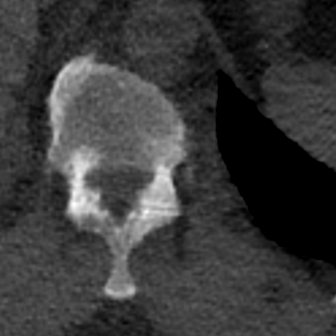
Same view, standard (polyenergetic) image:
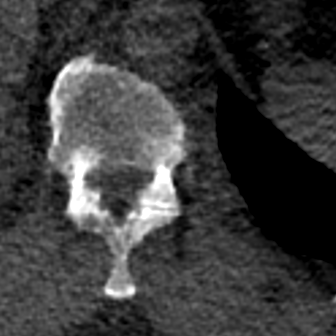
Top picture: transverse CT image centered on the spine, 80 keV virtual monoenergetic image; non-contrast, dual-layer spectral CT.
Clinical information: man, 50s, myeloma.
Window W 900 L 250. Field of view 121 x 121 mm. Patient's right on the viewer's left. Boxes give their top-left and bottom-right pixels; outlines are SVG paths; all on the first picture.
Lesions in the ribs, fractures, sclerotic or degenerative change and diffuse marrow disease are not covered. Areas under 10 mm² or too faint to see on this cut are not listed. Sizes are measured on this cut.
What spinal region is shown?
Region: thoracic spine.
The slice cuts parts of T11 and T12.
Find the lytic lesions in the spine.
No lytic lesion is recorded on this cut.